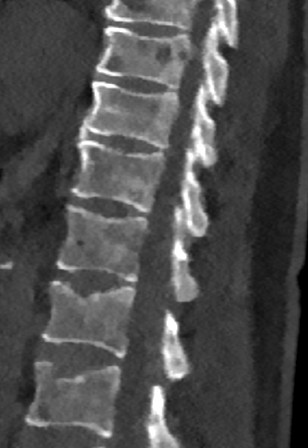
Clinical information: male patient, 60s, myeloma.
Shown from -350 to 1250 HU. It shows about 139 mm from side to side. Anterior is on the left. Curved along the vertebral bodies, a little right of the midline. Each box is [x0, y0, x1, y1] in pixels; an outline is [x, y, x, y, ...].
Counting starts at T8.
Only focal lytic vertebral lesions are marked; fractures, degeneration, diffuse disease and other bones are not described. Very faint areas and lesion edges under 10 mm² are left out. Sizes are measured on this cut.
Sagittal CT reformat of the spine, 40 keV virtual monoenergetic image; low-dose, no contrast.
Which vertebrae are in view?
Levels shown: T8 to L2.
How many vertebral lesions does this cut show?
Seven lytic lesions.
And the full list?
Lytic lesion, partly visible, at [121, 0, 152, 12].
Lytic lesion, 0.8 x 0.7 cm, at [106, 54, 120, 70].
Lytic lesion, 0.4 x 0.3 cm, at [138, 40, 145, 47].
Lytic lesion, 0.9 x 0.7 cm, at [155, 45, 170, 63].
Lytic lesion, 0.5 x 0.4 cm, seen as 2 separate areas, of which the first was measured, [149, 104, 159, 115] and [131, 96, 147, 103].
Lytic lesion, 0.6 x 0.3 cm, at [106, 341, 119, 347].
Lytic lesion, 0.8 x 0.6 cm, at [37, 406, 50, 420].